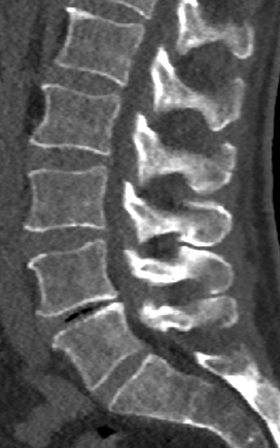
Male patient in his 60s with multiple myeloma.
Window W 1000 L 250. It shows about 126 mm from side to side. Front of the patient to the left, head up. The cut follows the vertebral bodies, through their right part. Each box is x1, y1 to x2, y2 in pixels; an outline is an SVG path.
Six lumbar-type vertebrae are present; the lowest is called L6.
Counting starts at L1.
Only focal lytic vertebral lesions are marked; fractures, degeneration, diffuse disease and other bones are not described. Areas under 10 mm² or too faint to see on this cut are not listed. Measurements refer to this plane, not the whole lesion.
Spine CT, sagittal reformat, conventional image; low-dose technique without contrast.
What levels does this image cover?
Levels shown: L1 to L6.
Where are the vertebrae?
L1: x1=109 y1=0 x2=252 y2=58
L2: x1=55 y1=8 x2=243 y2=130
L3: x1=29 y1=85 x2=235 y2=192
L4: x1=25 y1=166 x2=231 y2=245
L5: x1=29 y1=240 x2=233 y2=316
L6: x1=52 y1=296 x2=237 y2=390
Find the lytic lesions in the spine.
No lytic lesion was outlined on this cut.